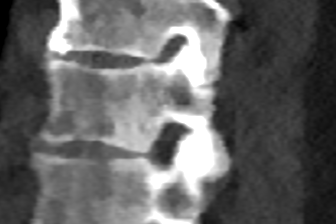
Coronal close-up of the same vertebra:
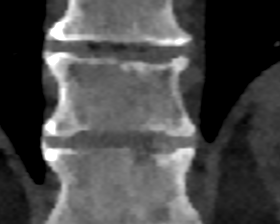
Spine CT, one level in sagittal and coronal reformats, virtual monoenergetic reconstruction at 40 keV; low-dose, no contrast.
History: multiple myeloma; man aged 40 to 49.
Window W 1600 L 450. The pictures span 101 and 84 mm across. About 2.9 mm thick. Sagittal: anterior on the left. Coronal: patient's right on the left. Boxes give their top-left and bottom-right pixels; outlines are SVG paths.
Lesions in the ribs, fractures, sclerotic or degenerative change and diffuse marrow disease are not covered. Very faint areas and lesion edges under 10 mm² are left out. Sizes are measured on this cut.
Region: thoracic spine.
The pictures are centered on T11. Neighbors in view: T10 and T12.
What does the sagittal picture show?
| Finding | Size | Location |
|---|---|---|
| lytic lesion | partly shown | x1=124 y1=0 x2=144 y2=17 |
| lytic lesion | 9 x 6 mm | outline M64 111L71 112L75 126L69 132L50 133L47 128L55 124L57 117Z |
| lytic lesion | 13 x 6 mm | outline M65 75H100L105 89L98 96L81 90H65L63 84L68 81Z |
| lytic lesion | 8 x 6 mm | outline M168 87H184L189 95V102L186 105L164 104Z |
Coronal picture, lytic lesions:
| Label | Size on this cut | Position |
|---|---|---|
| lytic lesion | 17 x 7 mm | outline M75 63L117 64L124 73L113 74L108 81H100L95 85H79L68 77V68Z |
| lytic lesion | 6 x 5 mm | x1=153 y1=206 x2=168 y2=221 |
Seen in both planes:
The lesion at x1=63 y1=75 x2=105 y2=96 (sagittal) is the one at x1=68 y1=63 x2=124 y2=85 (coronal): 13 mm front to back, 17 mm side to side, 7 mm tall.